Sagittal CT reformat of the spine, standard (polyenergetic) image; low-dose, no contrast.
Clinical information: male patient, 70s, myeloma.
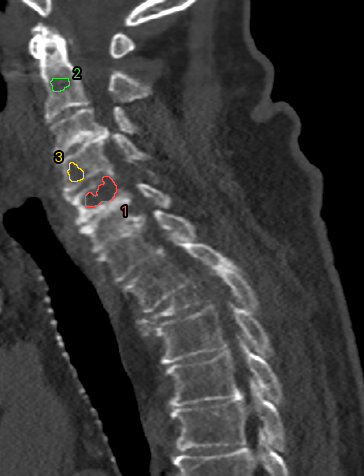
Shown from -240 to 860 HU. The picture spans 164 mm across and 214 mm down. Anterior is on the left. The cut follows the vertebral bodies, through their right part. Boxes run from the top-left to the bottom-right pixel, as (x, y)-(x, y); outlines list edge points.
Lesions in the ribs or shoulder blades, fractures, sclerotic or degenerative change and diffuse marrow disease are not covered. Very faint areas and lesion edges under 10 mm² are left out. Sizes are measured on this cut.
Vertebrae in view: C1 to T6.
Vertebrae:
C1: (29, 23)-(132, 59); C2: (40, 27)-(150, 122); C3: (51, 107)-(134, 154); C4: (56, 128)-(147, 198); C5: (68, 169)-(118, 224); C6: (79, 184)-(171, 251); C7: (99, 211)-(193, 280); T1: (125, 236)-(234, 311); T2: (138, 265)-(258, 332); T3: (157, 306)-(271, 363); T4: (166, 343)-(282, 406); T5: (172, 380)-(284, 450); T6: (175, 431)-(286, 475)
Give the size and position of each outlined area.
1. Focal lytic lesion, 16 x 9 mm, outline (104, 177) (108, 177) (115, 186) (113, 195) (108, 200) (101, 200) (97, 204) (87, 205) (86, 196) (89, 193) (95, 197) (98, 195) (99, 186) (105, 183) (103, 180).
2. Focal lytic lesion, 8 x 5 mm, at (51, 79)-(68, 90).
3. Focal lytic lesion, 8 x 6 mm, at (68, 163)-(82, 180).